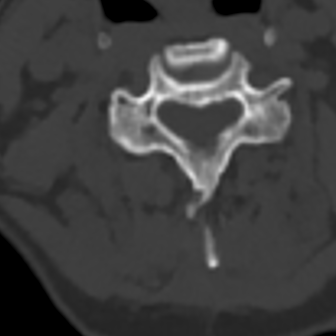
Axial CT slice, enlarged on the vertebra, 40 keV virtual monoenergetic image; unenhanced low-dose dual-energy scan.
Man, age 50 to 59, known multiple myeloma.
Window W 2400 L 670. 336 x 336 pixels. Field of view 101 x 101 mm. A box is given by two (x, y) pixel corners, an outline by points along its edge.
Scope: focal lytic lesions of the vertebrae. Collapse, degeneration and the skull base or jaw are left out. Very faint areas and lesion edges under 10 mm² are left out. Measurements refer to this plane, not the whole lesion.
Region: cervical spine.
Vertebra: (111, 53)-(291, 212).
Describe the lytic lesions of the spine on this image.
No lytic lesion is recorded on this cut.